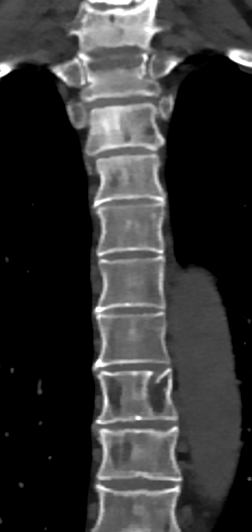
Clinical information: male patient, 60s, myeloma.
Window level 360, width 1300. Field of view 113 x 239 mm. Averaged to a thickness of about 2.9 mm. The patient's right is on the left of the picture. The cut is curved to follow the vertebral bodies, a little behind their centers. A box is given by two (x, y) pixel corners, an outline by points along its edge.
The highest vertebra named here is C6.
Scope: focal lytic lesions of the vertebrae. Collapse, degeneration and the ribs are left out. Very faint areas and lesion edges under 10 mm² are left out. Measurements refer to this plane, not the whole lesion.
Coronal reconstruction of a spine CT, virtual monoenergetic reconstruction at 40 keV; low-dose technique without contrast.
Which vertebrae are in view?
Vertebrae in view: C6 to T9.
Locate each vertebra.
C6: (89, 0)-(139, 4)
C7: (71, 0)-(160, 50)
T1: (80, 53)-(160, 100)
T2: (85, 103)-(162, 154)
T3: (94, 154)-(165, 203)
T4: (97, 204)-(165, 254)
T5: (96, 257)-(165, 310)
T6: (96, 312)-(169, 365)
T7: (98, 369)-(178, 423)
T8: (98, 427)-(182, 479)
T9: (92, 486)-(181, 531)
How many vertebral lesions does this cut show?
Eight focal osteolytic lesions.
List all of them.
17 x 6 mm focal osteolytic lesion, at (88, 57)-(125, 70).
5 x 3 mm focal osteolytic lesion, at (124, 130)-(130, 140).
9 x 5 mm focal osteolytic lesion, in 2 parts (size of the first), (135, 109)-(152, 122) and (142, 119)-(154, 134).
8 x 4 mm focal osteolytic lesion, at (110, 171)-(121, 186).
16 x 7 mm focal osteolytic lesion, at (107, 378)-(121, 412).
17 x 9 mm focal osteolytic lesion, at (147, 376)-(167, 412).
13 x 10 mm focal osteolytic lesion, at (109, 439)-(132, 463).
Partly shown focal osteolytic lesion, at (163, 515)-(169, 531).